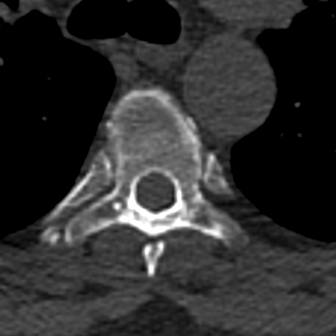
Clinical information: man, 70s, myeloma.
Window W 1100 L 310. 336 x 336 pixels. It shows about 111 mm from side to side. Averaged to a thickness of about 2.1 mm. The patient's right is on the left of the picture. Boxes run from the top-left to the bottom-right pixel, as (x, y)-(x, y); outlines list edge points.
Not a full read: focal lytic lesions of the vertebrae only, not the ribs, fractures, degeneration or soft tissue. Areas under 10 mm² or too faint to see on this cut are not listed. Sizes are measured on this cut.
Spine CT, axial close-up, standard (polyenergetic) image; low-dose technique without contrast.
The slice lies in the thoracic spine.
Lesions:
No lytic lesion is recorded on this cut.